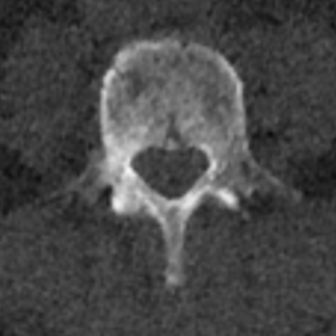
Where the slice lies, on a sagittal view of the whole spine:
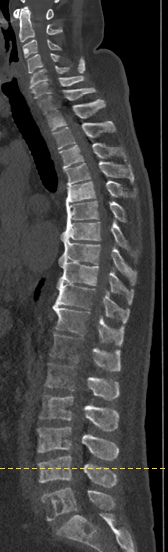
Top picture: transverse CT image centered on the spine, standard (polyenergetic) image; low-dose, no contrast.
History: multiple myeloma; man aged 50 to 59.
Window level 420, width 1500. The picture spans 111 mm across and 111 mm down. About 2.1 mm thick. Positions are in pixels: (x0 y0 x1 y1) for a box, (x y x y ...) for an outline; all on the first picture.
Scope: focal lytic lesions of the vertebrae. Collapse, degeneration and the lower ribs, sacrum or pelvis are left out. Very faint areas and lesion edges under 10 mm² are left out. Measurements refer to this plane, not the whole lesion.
Level: L4.
L4 lies at (68 37 298 288).
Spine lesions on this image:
Focal lytic lesion, 7 mm, at (127 79 144 98).
Summary: one focal lytic lesion.